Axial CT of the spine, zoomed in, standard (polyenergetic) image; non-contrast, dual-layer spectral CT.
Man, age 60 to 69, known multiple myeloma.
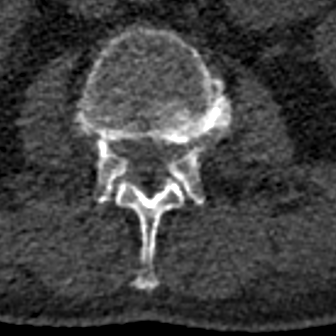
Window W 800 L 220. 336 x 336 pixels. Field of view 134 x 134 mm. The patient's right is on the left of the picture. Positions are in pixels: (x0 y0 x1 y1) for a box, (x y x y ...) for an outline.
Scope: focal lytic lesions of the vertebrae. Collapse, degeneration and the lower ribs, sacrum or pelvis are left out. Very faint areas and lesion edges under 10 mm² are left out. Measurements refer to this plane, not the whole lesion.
The slice lies in the lumbar spine.
Levels in the slice: L2 and L3.
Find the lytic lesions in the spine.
No focal lytic lesion is marked on this image.